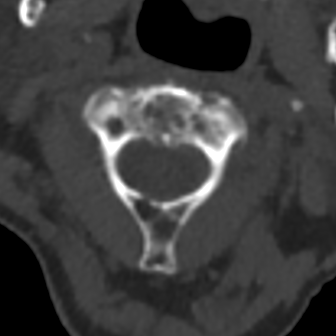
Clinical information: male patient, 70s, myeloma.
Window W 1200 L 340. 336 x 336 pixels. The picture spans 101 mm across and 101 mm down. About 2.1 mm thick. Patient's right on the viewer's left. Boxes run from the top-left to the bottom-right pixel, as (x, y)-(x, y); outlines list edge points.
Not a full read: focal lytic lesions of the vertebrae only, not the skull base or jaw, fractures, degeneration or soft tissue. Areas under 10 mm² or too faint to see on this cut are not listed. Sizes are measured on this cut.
Axial CT of the spine, zoomed in, conventional image; unenhanced low-dose dual-energy scan.
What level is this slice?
The slice passes through C2.
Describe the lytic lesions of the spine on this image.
Focal osteolytic lesion, 0.5 x 0.4 cm, at (108, 121)-(123, 133).
Focal osteolytic lesion, 0.5 x 0.3 cm, at (138, 202)-(152, 214).
Focal osteolytic lesion, 0.6 x 0.5 cm, at (156, 222)-(175, 237).